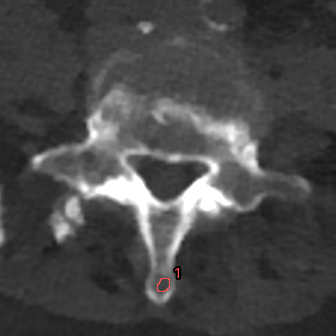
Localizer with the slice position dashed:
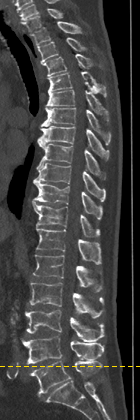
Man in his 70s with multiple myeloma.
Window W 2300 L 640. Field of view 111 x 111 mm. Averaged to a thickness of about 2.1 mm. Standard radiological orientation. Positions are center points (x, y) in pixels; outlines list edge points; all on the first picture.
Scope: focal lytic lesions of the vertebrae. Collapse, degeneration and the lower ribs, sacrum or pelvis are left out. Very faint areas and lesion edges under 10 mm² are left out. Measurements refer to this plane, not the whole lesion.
Top picture: axial CT of the spine, zoomed in, 40 keV virtual monoenergetic image; low-dose technique without contrast.
The slice cuts parts of L4 and L5.
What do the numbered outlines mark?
1. Osteolytic lesion, 5 x 3 mm, at center (163, 284).